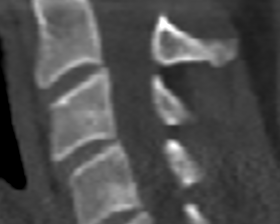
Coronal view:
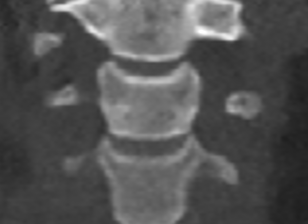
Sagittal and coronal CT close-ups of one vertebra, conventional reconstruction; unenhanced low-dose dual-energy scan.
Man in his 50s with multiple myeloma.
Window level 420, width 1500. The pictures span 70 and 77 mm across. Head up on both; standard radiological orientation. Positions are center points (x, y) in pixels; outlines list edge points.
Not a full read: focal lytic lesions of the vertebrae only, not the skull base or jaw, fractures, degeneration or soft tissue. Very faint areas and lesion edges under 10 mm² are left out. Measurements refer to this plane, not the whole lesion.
The pictures show the cervical spine.
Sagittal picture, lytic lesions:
No lytic lesion is recorded on this cut.
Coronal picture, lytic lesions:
No focal lytic lesion is marked on this image.